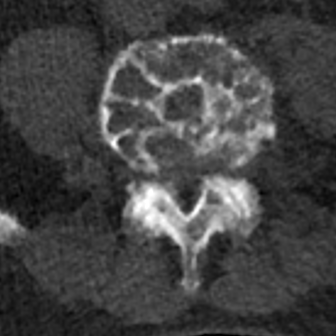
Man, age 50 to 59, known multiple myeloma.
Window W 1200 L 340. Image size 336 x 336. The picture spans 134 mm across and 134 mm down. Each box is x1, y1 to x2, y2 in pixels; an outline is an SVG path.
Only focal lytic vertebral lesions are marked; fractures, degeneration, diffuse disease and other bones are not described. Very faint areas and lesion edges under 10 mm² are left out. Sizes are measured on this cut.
Spine CT, axial close-up, conventional image; low-dose, no contrast.
Lumbar spine.
Lesions:
16 x 11 mm lytic lesion, in 2 parts (size of the first), x1=109 y1=103 x2=144 y2=130 and x1=118 y1=136 x2=134 y2=157.
18 x 12 mm lytic lesion, in 2 parts (size of the first), x1=113 y1=65 x2=157 y2=96 and outline M180 46H187L202 58L203 65L195 73L189 64H185L177 56Z.